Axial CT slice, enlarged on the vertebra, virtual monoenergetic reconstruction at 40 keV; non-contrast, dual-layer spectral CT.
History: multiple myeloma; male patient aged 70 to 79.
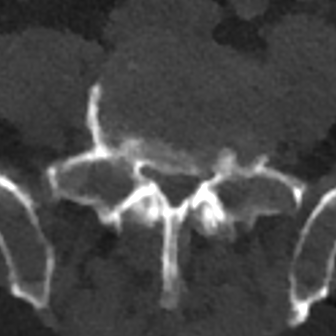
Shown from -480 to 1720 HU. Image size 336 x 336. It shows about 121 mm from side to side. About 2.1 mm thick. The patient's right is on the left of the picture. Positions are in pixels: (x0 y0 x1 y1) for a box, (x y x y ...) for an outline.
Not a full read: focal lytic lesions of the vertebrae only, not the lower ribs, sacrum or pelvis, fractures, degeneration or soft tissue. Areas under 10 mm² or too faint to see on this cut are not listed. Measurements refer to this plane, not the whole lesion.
Region: lumbar spine.
Vertebra: (47 86 303 307).
Findings:
No focal lytic lesion is marked on this image.